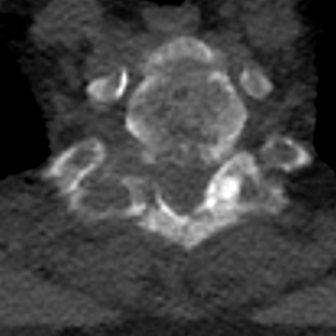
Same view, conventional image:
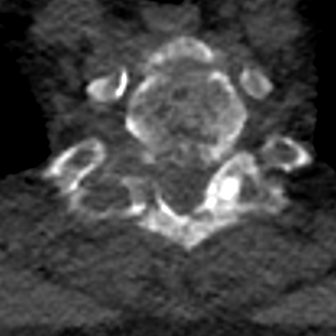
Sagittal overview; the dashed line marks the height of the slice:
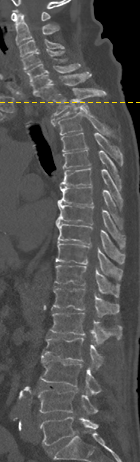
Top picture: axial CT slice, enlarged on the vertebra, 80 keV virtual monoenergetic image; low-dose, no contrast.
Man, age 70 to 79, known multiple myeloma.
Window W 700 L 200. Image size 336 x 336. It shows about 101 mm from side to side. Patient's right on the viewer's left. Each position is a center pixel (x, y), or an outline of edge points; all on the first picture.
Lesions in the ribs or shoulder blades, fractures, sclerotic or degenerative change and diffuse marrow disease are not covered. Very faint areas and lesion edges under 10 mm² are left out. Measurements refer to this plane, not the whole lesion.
Levels in the slice: C7, T1 and T2.
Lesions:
No lytic lesion was outlined on this cut.